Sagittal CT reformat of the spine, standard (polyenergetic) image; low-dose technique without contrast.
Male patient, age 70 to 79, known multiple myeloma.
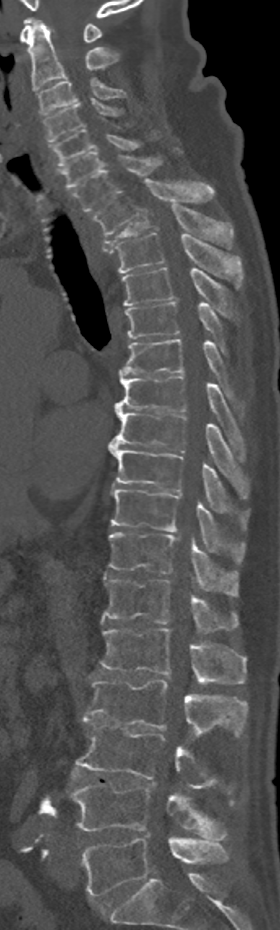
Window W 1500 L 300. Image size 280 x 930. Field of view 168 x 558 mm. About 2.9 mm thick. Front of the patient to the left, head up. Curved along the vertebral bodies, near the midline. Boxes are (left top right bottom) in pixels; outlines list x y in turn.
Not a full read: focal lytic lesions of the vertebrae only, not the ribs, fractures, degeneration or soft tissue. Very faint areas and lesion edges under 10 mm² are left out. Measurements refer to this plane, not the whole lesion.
The image shows C1 to L5.
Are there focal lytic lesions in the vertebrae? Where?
17 x 9 mm focal lytic lesion, at (63 133 84 154). Focal lytic lesion, 11 x 6 mm, at (131 421 141 438). 12 x 7 mm focal lytic lesion, at (123 454 139 466). 19 x 10 mm focal lytic lesion, at (180 757 203 783).
Summary: four focal lytic lesions. Largest: 19 x 10 mm.